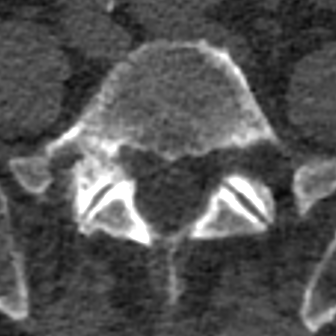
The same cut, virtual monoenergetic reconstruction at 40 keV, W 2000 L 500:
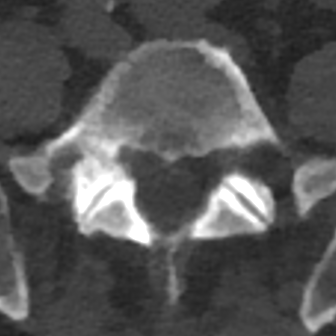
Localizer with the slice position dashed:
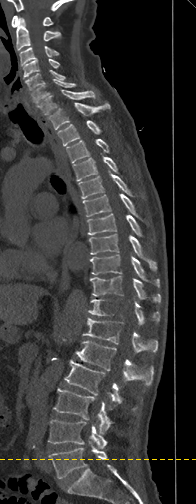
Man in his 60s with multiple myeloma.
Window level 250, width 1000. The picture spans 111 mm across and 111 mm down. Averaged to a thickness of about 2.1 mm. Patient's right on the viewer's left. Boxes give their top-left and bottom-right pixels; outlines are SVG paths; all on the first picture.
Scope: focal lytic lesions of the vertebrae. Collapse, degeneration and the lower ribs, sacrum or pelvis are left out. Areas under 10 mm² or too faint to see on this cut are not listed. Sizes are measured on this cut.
Top picture: spine CT, axial close-up, conventional reconstruction; non-contrast, dual-layer spectral CT.
This is L5.
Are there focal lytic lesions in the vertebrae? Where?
No lytic lesion is recorded on this cut.